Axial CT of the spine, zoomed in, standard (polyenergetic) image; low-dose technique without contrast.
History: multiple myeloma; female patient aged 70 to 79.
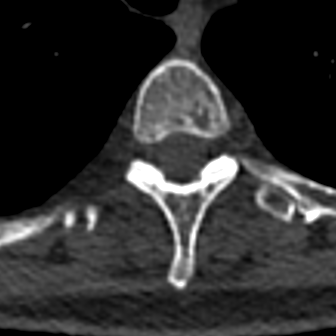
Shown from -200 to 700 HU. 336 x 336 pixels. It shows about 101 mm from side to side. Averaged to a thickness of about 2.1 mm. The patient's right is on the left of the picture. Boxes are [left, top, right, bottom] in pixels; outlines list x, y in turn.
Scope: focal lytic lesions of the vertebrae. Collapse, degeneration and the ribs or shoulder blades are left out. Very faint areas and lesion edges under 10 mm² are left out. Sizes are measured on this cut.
Region: thoracic spine.
Lesions:
Osteolytic lesion, 0.5 x 0.4 cm, at [193, 113, 207, 127].